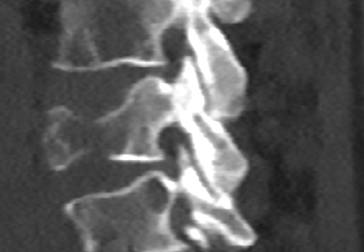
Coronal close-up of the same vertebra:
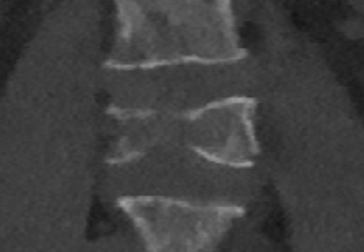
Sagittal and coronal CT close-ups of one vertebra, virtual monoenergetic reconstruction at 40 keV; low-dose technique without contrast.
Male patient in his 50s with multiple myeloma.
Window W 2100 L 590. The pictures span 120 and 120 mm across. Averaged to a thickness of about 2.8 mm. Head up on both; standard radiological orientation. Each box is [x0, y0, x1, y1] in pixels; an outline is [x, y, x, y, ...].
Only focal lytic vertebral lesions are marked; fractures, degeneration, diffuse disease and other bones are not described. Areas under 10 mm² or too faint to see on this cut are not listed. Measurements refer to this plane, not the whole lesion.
Region: lumbar spine.
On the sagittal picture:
Partly shown osteolytic lesion, in 2 parts, [92, 0, 144, 60] and [67, 39, 91, 64].
25 by 13 mm osteolytic lesion, at [56, 112, 128, 153].
6 by 5 mm osteolytic lesion, at [101, 229, 116, 244].
11 by 7 mm osteolytic lesion, at [146, 178, 167, 211].
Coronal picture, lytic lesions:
19 by 13 mm osteolytic lesion, in 2 parts (size of the first), [145, 11, 186, 58] and [123, 28, 147, 62].
37 by 14 mm osteolytic lesion, in 2 parts (size of the first), outline [213, 108, 219, 109, 221, 116, 224, 109, 231, 114, 231, 133, 225, 144, 216, 142, 213, 150, 210, 146, 192, 146, 186, 139, 180, 147, 177, 144, 162, 147, 160, 134, 155, 137, 155, 149, 149, 153, 143, 154, 141, 147, 132, 151, 126, 149, 123, 125, 128, 119, 144, 119, 166, 111, 190, 122, 202, 119, 204, 111] and [237, 123, 250, 158].
7 by 5 mm osteolytic lesion, at [139, 206, 155, 220].